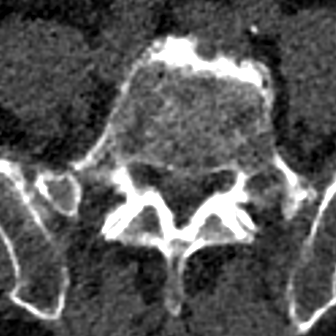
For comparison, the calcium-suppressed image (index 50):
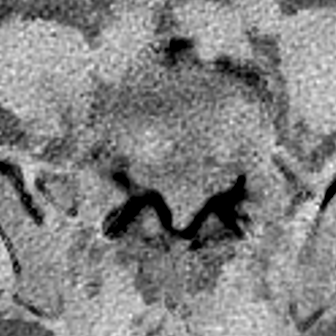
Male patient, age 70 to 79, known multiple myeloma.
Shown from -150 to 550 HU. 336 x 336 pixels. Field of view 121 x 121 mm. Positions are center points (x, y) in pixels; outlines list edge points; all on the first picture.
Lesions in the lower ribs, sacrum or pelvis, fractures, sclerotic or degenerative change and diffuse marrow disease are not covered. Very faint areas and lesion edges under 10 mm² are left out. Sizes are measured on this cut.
First image: axial CT slice, enlarged on the vertebra, conventional reconstruction; non-contrast, dual-layer spectral CT.
Region: lumbar spine.
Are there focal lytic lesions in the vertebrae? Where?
| Label | Size on this cut | Position |
|---|---|---|
| focal osteolytic lesion | 14 x 8 mm | center (133, 134) |
| focal osteolytic lesion | 17 x 10 mm | outline (234, 102) (249, 108) (258, 108) (260, 112) (246, 131) (234, 128) (228, 136) (225, 136) (219, 133) (219, 130) (232, 114) |
| focal osteolytic lesion | 11 x 7 mm | center (262, 146) |